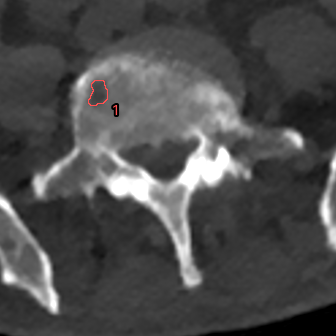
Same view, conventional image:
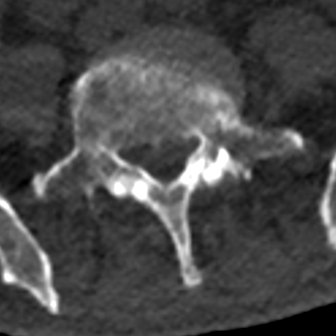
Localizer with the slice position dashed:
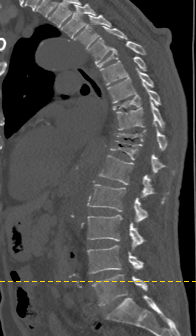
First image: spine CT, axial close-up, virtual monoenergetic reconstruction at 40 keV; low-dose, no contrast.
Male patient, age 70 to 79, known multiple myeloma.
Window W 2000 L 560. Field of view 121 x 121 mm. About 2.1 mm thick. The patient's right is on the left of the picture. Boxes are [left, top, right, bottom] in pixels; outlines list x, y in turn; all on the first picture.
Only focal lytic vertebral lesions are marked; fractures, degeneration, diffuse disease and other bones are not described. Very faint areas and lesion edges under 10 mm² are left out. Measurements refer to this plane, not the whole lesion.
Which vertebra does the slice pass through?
Levels in the slice: L4 and L5.
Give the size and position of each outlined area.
1. 0.9 x 0.6 cm focal lytic lesion, at [89, 81, 106, 104].